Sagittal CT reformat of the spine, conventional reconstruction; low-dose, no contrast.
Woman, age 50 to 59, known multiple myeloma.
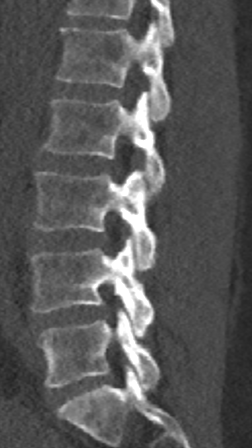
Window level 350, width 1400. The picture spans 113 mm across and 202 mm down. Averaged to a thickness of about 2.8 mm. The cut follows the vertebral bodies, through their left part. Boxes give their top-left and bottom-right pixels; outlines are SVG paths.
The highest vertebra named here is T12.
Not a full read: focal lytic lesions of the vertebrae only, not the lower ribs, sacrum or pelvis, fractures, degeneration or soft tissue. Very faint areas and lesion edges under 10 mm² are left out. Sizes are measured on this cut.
Vertebrae in view: T12 to L5.
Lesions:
- 5 by 3 mm lytic lesion, at x1=78 y1=133 x2=86 y2=142.
- 7 by 6 mm lytic lesion, at x1=92 y1=116 x2=105 y2=128.
- 8 by 5 mm lytic lesion, at x1=74 y1=353 x2=86 y2=370.